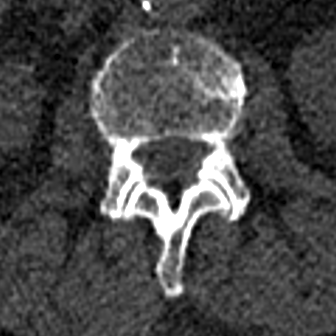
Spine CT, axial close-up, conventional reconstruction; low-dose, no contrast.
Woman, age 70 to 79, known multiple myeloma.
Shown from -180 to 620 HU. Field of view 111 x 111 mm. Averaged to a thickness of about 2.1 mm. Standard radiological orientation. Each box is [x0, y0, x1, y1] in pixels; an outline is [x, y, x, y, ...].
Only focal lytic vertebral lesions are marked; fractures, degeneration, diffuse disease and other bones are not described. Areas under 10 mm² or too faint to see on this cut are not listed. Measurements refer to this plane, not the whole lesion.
Lumbar spine.
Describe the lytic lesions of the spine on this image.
11 x 6 mm focal osteolytic lesion, outline [214, 100, 220, 100, 231, 111, 231, 115, 225, 115, 222, 110, 218, 112, 217, 117, 214, 111, 212, 114, 209, 111, 204, 113, 199, 111, 199, 104, 205, 105].
In all, one focal osteolytic lesion on this image.